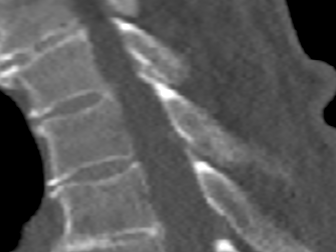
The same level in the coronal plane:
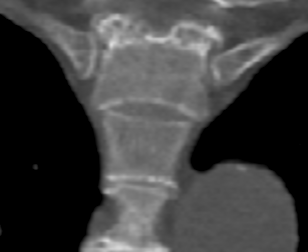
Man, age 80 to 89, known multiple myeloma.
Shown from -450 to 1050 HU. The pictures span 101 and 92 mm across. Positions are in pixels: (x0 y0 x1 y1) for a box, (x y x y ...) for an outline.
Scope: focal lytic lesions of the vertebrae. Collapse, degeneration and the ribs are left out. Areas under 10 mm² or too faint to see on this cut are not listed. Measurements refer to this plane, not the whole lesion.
Two enlarged CT reformats of a vertebra, sagittal then coronal, conventional reconstruction; non-contrast, dual-layer spectral CT.
Thoracic spine.
The pictures are centered on T3. Also in view: T1, T2, T4 and T5.
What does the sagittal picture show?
No lytic lesion is recorded on this cut.
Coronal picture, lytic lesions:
No focal lytic lesion is marked on this image.